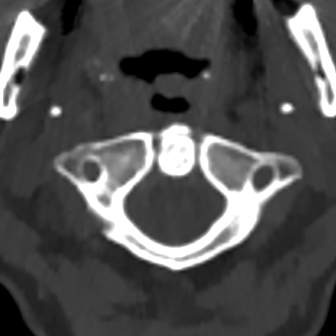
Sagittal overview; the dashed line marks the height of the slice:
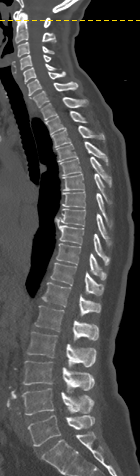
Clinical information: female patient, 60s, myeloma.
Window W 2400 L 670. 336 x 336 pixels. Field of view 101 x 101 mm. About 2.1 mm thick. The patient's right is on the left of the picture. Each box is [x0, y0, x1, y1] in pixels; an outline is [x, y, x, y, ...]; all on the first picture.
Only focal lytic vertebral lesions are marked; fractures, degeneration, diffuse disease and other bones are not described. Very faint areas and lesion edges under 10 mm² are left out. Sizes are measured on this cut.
Top picture: spine CT, axial close-up, virtual monoenergetic reconstruction at 40 keV; unenhanced low-dose dual-energy scan.
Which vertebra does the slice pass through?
The slice cuts parts of C1 and C2.
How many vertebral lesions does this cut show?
No lytic lesion is recorded on this cut.